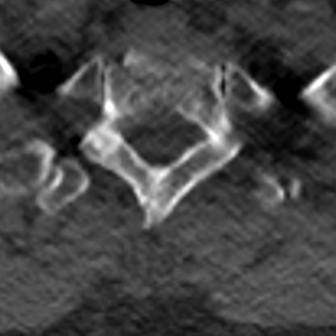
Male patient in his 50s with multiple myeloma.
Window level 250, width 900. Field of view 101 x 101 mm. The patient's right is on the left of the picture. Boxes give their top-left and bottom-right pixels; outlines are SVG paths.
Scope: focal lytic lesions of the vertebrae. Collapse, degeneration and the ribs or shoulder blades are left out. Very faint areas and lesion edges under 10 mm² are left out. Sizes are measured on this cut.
Axial CT slice, enlarged on the vertebra, conventional image; low-dose, no contrast.
Thoracic spine.
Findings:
Lytic lesion, 8 by 4 mm, at x1=202 y1=86 x2=217 y2=112.
In all, one lytic lesion on this image.